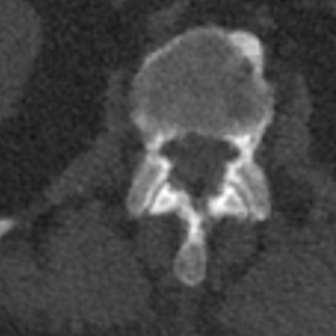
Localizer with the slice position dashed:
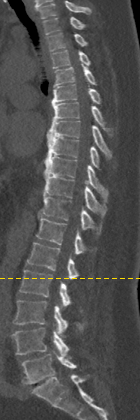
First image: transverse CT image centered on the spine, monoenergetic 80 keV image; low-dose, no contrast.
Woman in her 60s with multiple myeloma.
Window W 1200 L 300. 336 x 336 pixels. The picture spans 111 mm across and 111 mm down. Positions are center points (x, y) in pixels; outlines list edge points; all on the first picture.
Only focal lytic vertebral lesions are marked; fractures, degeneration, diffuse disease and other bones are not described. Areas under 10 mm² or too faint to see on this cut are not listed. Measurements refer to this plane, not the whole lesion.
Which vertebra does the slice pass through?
The slice cuts parts of L1 and L2.
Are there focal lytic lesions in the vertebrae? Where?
Lytic lesion, 8 x 7 mm, outline (207, 37) (213, 43) (219, 44) (220, 51) (210, 57) (201, 57) (197, 53) (197, 48).
Lytic lesion, 9 x 8 mm, outline (234, 94) (242, 94) (251, 102) (250, 115) (241, 118) (227, 115) (227, 106) (234, 102).